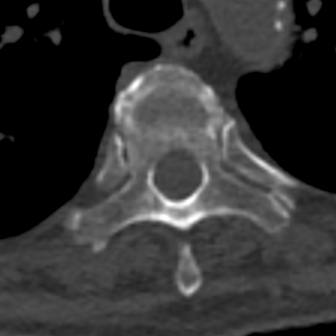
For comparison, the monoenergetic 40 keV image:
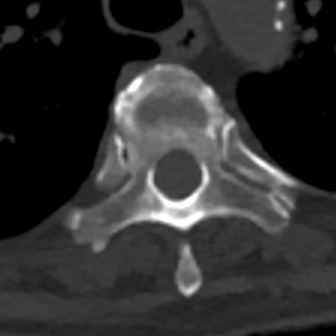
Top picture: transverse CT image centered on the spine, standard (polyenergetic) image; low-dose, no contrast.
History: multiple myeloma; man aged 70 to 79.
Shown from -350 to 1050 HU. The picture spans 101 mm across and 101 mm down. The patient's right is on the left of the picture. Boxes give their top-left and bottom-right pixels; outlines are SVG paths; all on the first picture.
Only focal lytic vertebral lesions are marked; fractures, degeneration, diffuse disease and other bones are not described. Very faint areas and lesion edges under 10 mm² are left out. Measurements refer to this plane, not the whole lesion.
Region: thoracic spine.
Vertebra: x1=79 y1=112 x2=288 y2=250.
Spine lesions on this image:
No lytic lesion is recorded on this cut.